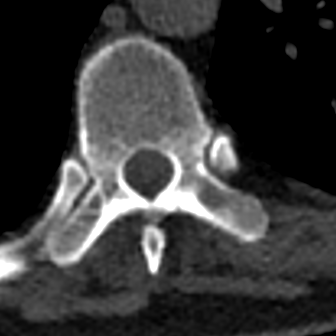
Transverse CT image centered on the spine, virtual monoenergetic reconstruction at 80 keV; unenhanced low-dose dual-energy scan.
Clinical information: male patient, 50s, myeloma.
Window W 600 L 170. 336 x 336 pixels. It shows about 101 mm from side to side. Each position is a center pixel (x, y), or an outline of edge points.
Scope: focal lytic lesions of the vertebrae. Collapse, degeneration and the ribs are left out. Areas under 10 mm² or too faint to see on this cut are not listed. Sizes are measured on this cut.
The slice lies in the thoracic spine.
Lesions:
| Finding | Size | Location |
|---|---|---|
| focal osteolytic lesion | 8 by 6 mm | center (212, 195) |